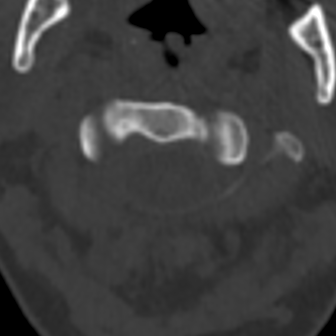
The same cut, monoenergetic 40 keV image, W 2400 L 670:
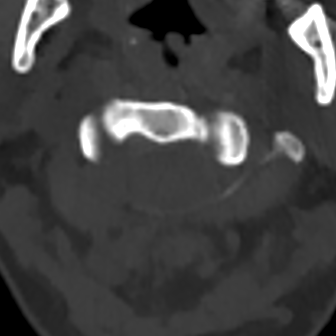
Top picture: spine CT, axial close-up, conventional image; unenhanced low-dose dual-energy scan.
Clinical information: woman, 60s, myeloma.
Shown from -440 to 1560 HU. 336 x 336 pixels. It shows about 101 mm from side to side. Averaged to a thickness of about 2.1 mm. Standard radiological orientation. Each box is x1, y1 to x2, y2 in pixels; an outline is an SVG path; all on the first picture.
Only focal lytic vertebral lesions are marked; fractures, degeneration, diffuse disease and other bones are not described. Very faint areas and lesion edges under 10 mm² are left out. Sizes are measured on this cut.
The slice cuts parts of C1 and C2.
Lesions:
No lytic lesion was outlined on this cut.